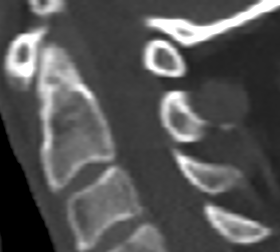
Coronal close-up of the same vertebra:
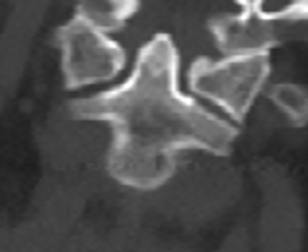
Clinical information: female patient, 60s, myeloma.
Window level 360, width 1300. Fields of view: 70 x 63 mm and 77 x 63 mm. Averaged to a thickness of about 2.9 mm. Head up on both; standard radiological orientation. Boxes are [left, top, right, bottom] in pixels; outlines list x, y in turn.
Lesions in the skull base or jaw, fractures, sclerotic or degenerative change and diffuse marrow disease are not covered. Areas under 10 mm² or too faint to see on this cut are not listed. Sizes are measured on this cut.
Sagittal and coronal CT close-ups of one vertebra, virtual monoenergetic reconstruction at 80 keV; non-contrast, dual-layer spectral CT.
Cervical spine.
Centered on C2. Neighbors in view: C1, C3 and C4.
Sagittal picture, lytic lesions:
- 5 x 4 mm focal lytic lesion, at [52, 118, 70, 135].
- 5 x 3 mm focal lytic lesion, at [76, 209, 88, 227].
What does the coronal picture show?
14 x 6 mm focal lytic lesion, at [129, 115, 182, 138].
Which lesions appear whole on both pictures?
The lesion at [52, 118, 70, 135] (sagittal) is the one at [129, 115, 182, 138] (coronal).